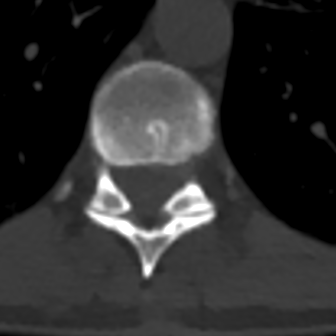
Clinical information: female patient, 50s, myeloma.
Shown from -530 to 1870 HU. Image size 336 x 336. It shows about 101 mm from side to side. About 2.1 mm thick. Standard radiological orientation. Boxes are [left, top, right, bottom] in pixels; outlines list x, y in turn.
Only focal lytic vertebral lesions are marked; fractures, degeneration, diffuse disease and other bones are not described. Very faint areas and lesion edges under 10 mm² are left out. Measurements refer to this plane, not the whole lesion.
Axial CT slice, enlarged on the vertebra, monoenergetic 40 keV image; low-dose technique without contrast.
Region: thoracic spine.
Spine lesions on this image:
No focal lytic lesion is marked on this image.